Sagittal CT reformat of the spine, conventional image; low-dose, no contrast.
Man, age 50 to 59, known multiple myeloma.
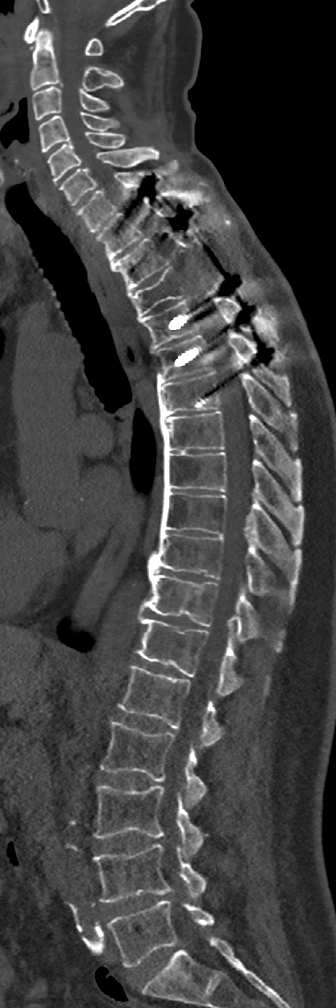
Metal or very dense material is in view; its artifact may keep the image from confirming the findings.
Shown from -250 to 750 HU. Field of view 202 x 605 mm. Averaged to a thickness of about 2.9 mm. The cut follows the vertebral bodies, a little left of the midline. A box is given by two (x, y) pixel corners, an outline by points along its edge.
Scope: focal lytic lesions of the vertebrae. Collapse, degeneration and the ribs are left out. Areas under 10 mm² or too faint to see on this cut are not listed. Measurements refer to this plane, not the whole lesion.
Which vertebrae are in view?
The image shows C1 to L5.
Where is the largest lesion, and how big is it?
25 x 13 mm focal osteolytic lesion, outline (169, 276) (171, 276) (175, 280) (178, 286) (179, 295) (167, 295) (163, 298) (157, 299) (150, 306) (145, 307) (143, 304) (145, 304) (147, 301) (143, 298) (143, 293) (159, 286).
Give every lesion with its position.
5 x 3 mm focal osteolytic lesion, at (81, 176)-(88, 180).
25 x 13 mm focal osteolytic lesion, outline (169, 276) (171, 276) (175, 280) (178, 286) (179, 295) (167, 295) (163, 298) (157, 299) (150, 306) (145, 307) (143, 304) (145, 304) (147, 301) (143, 298) (143, 293) (159, 286).
14 x 9 mm focal osteolytic lesion, at (175, 422)-(189, 445).
20 x 16 mm focal osteolytic lesion, at (170, 457)-(199, 484).
8 x 3 mm focal osteolytic lesion, at (216, 465)-(221, 477).
20 x 11 mm focal osteolytic lesion, at (167, 495)-(186, 526).
8 x 6 mm focal osteolytic lesion, at (214, 507)-(223, 519).
9 x 6 mm focal osteolytic lesion, at (208, 548)-(218, 560).
7 x 4 mm focal osteolytic lesion, at (163, 581)-(174, 588).
5 x 3 mm focal osteolytic lesion, at (191, 647)-(197, 652).
5 x 3 mm focal osteolytic lesion, at (145, 690)-(150, 697).
6 x 3 mm focal osteolytic lesion, at (102, 864)-(111, 870).
10 x 5 mm focal osteolytic lesion, at (150, 870)-(158, 885).
7 x 5 mm focal osteolytic lesion, at (133, 924)-(141, 933).
12 x 6 mm focal osteolytic lesion, at (158, 918)-(168, 936).